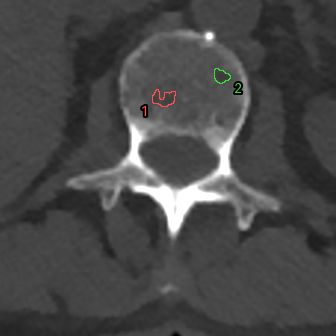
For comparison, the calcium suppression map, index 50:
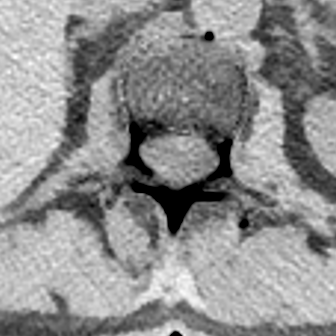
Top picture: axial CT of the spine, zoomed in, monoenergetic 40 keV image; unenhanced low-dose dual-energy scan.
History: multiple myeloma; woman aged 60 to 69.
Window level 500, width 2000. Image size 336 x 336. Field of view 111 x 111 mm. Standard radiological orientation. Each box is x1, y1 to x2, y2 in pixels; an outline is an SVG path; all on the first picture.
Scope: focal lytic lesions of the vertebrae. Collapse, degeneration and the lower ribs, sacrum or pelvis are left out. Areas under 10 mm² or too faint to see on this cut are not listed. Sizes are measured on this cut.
Region: lumbar spine.
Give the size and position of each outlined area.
1. Lytic lesion, 8 mm, at x1=153 y1=90 x2=174 y2=105.
2. 5 mm lytic lesion, at x1=215 y1=69 x2=229 y2=82.